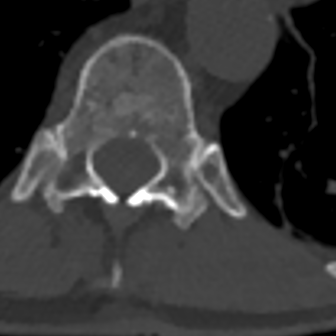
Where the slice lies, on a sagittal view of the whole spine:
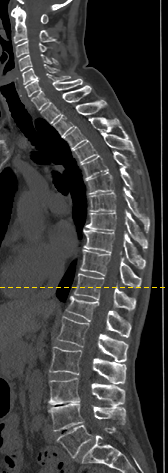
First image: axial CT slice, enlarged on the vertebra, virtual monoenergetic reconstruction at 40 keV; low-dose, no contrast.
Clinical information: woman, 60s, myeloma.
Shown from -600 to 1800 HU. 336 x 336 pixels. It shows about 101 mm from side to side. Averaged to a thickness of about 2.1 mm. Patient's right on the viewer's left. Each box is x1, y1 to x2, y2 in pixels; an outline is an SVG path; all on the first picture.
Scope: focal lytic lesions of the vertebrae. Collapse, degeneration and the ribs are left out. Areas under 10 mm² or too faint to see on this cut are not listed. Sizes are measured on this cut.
The slice passes through T11.
T11 lies at x1=44 y1=34 x2=206 y2=227.
Spine lesions on this image:
- 13 by 5 mm lytic lesion, outline M80 152L85 155L82 171L69 188L62 189L61 174L70 168L71 158Z.
- 4 by 3 mm lytic lesion, at x1=104 y1=50 x2=117 y2=62.
- 9 by 3 mm lytic lesion, at x1=132 y1=45 x2=141 y2=75.